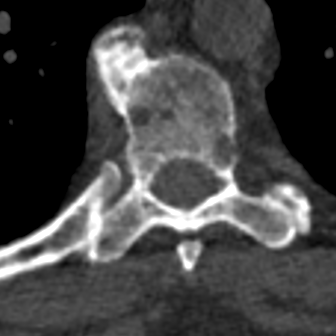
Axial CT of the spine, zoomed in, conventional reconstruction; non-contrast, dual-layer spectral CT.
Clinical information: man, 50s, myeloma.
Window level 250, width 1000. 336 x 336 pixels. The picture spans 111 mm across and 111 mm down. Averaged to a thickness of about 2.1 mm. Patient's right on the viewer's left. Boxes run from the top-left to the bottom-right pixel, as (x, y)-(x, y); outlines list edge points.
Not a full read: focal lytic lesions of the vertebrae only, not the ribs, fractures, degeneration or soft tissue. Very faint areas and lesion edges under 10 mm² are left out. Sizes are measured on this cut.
The slice lies in the thoracic spine.
Vertebra: (88, 43)-(296, 261).
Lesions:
- 8 x 6 mm lytic lesion, outline (135, 108) (147, 108) (151, 111) (149, 121) (145, 125) (133, 124) (130, 112).
- 9 x 3 mm lytic lesion, at (180, 70)-(205, 87).
- 9 x 6 mm lytic lesion, outline (220, 135) (225, 135) (235, 148) (228, 160) (225, 160) (214, 149) (216, 138); mean about 40 HU.